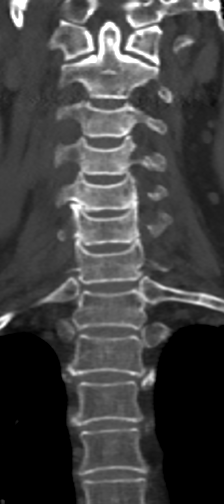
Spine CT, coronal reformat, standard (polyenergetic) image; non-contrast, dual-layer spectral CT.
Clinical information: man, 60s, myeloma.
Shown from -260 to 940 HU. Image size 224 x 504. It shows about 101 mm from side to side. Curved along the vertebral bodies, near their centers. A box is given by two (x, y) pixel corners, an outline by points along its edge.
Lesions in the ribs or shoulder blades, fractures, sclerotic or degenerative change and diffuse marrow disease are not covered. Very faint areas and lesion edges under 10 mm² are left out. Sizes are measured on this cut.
Levels shown: C1 to T5.
Levels:
C1: (51, 20)-(192, 63); C2: (60, 22)-(172, 101); C3: (57, 101)-(166, 137); C4: (55, 137)-(166, 175); C5: (55, 173)-(166, 210); C6: (57, 205)-(170, 245); C7: (73, 240)-(167, 283); T1: (72, 288)-(145, 329); T2: (68, 335)-(144, 375); T3: (73, 381)-(141, 425); T4: (79, 429)-(146, 473); T5: (82, 478)-(146, 503)
Findings:
7 x 4 mm lytic lesion, at (126, 295)-(138, 305).
Total: one lytic lesion.